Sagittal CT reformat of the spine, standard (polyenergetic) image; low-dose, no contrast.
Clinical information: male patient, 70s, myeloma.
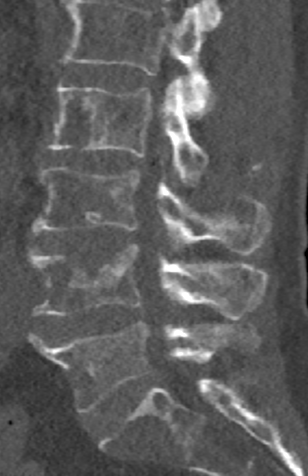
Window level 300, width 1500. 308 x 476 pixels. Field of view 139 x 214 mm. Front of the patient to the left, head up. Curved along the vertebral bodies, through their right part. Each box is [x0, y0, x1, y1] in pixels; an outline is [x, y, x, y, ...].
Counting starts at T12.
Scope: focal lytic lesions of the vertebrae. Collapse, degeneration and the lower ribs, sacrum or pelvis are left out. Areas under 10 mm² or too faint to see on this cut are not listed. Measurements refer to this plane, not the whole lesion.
The image shows T12 to L5.
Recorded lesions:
6 mm focal osteolytic lesion, at [127, 27, 137, 36].
22 mm focal osteolytic lesion, at [61, 99, 89, 146]; mean about 30 HU.
14 mm focal osteolytic lesion, outline [110, 97, 114, 97, 119, 101, 127, 101, 132, 106, 132, 109, 127, 110, 128, 114, 126, 119, 123, 123, 119, 123, 116, 128, 114, 128, 112, 121, 116, 119, 123, 110, 120, 108, 106, 109, 105, 106]; mean about 40 HU.
23 mm focal osteolytic lesion, at [51, 187, 92, 226]; mean about 30 HU.
20 mm focal osteolytic lesion, at [45, 262, 71, 303]; mean about 40 HU.
10 mm focal osteolytic lesion, in 2 parts (size of the first), [66, 290, 84, 309] and [88, 270, 97, 276]; mean about 40 HU.
8 mm focal osteolytic lesion, at [118, 278, 130, 295].
12 mm focal osteolytic lesion, at [70, 363, 91, 386]; mean about 50 HU.